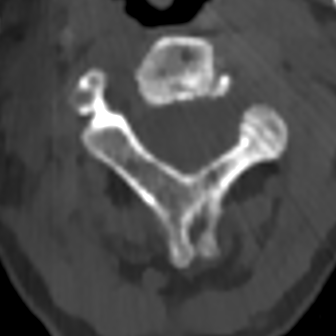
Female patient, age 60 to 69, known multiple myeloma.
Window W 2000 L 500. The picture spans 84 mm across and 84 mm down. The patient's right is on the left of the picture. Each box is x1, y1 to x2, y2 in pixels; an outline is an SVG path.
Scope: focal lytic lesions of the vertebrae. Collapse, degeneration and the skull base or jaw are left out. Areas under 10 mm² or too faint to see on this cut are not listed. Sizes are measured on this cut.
Axial CT of the spine, zoomed in, 40 keV virtual monoenergetic image; low-dose, no contrast.
The slice cuts parts of C2 and C3.
Findings:
No lytic lesion was outlined on this cut.